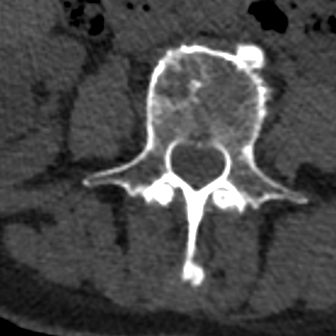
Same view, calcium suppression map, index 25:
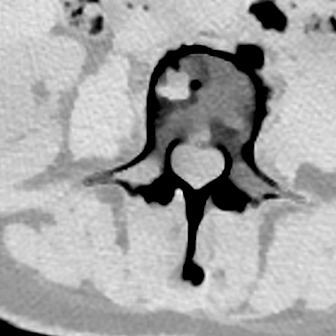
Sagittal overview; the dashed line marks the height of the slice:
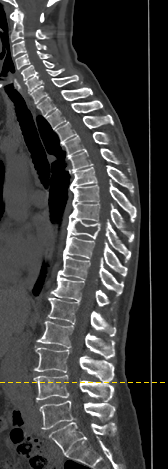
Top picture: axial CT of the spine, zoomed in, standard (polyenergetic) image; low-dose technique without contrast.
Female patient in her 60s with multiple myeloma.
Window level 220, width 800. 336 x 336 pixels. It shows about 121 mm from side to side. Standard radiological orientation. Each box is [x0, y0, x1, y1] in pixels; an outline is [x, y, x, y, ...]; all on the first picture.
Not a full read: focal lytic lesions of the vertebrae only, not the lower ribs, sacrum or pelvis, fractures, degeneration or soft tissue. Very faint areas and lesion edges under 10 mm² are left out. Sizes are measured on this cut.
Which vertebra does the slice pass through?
The slice cuts parts of L3 and L4.
The vertebra's cross-section is at [84, 43, 306, 278].
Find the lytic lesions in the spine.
- Osteolytic lesion, 13 mm, at [157, 70, 187, 98]; mean about 60 HU.